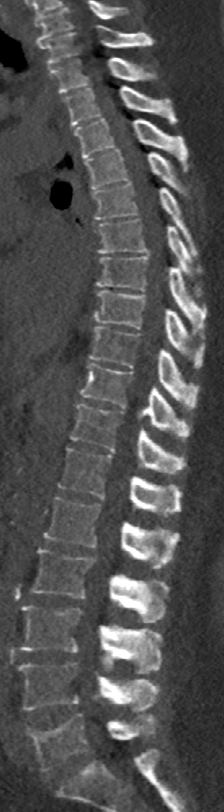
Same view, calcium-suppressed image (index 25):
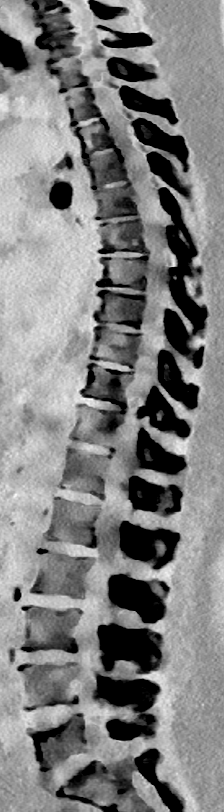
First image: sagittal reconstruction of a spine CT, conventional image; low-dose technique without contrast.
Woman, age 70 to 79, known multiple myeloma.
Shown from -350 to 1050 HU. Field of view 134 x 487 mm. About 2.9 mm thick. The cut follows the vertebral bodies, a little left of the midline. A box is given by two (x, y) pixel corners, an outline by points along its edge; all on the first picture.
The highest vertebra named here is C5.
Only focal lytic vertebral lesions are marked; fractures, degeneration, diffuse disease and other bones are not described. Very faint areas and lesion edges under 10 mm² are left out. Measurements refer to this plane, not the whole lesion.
Vertebrae in view: C5 to L5.
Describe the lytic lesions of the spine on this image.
| Finding | Size | Location |
|---|---|---|
| focal osteolytic lesion | 6 by 3 mm | (40, 1)-(45, 9) |
| focal osteolytic lesion | 5 by 3 mm | (87, 139)-(92, 146) |
| focal osteolytic lesion | 12 by 9 mm | (109, 263)-(123, 280) |